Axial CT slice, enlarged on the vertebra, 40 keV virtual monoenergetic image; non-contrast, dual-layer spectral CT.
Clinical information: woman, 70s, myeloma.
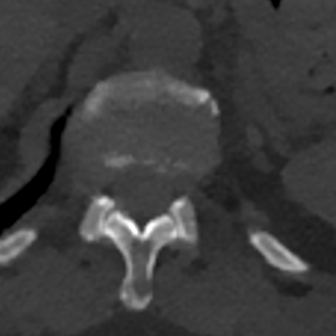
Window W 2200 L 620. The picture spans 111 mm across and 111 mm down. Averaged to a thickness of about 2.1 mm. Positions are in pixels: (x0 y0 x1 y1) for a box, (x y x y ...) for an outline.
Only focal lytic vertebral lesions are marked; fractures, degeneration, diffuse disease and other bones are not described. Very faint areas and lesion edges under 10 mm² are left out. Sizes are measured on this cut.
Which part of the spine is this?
The slice lies in the thoracic and lumbar spine.
Levels in the slice: T12 and L1.
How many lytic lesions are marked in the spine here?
One focal lytic lesion.
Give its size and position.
- 6 by 5 mm focal lytic lesion, at (135 279 149 295).